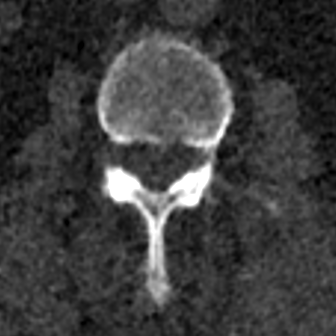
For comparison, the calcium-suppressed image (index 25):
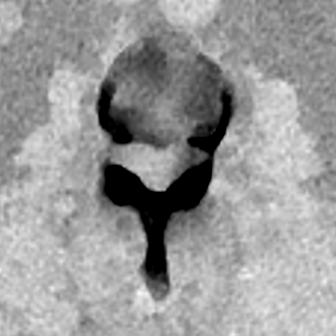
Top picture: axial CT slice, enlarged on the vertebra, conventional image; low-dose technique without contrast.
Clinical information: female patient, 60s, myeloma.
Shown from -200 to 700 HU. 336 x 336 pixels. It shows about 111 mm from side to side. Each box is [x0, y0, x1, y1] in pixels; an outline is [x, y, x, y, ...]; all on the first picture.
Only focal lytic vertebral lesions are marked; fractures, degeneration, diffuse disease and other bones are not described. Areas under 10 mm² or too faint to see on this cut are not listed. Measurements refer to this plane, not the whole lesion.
Region: lumbar spine.
Level: L3.
Vertebra: [96, 37, 274, 303].
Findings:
No lytic lesion was outlined on this cut.